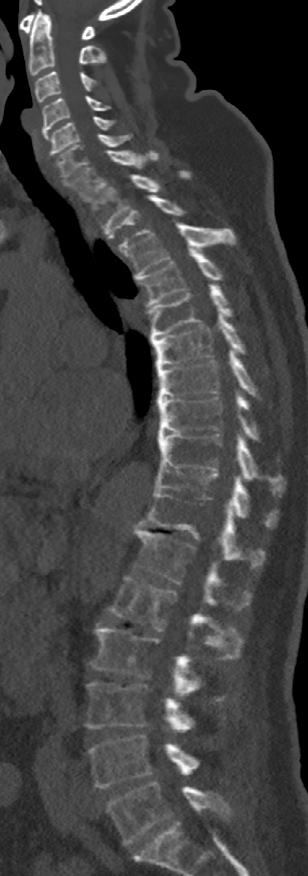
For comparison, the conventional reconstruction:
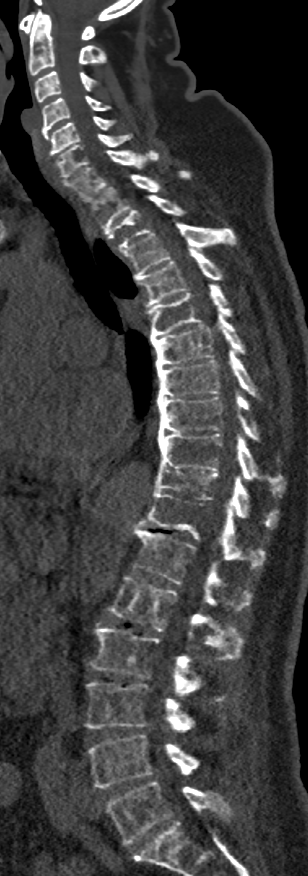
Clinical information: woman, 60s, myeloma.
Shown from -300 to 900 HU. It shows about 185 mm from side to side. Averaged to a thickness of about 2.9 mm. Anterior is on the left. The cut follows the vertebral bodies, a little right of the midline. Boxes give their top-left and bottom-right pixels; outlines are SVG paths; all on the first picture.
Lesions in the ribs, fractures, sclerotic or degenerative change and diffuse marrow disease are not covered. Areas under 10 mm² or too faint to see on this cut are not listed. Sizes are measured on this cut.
First image: spine CT, sagittal reformat, virtual monoenergetic reconstruction at 80 keV; non-contrast, dual-layer spectral CT.
The image shows C1 to L5.
Findings:
9 x 6 mm lytic lesion, at x1=33 y1=42 x2=42 y2=55.
9 x 8 mm lytic lesion, at x1=73 y1=148 x2=85 y2=161.
15 x 10 mm lytic lesion, at x1=95 y1=201 x2=116 y2=222.
21 x 8 mm lytic lesion, outline M135 219H141L144 227L141 230L136 231L131 236L124 237L120 242L115 241L116 230L124 225H135Z.
7 x 5 mm lytic lesion, at x1=138 y1=258 x2=148 y2=267.
6 x 4 mm lytic lesion, at x1=152 y1=287 x2=158 y2=295.
6 x 3 mm lytic lesion, at x1=167 y1=271 x2=175 y2=276.
28 x 11 mm lytic lesion, outline M190 300L195 301V305L191 306L195 309L192 310L187 317L173 322L163 330L157 327L156 323L162 315V312L166 308L176 307Z.
8 x 6 mm lytic lesion, at x1=167 y1=348 x2=177 y2=360.
7 x 4 mm lytic lesion, at x1=202 y1=333 x2=208 y2=344.
6 x 5 mm lytic lesion, at x1=179 y1=415 x2=187 y2=423.
5 x 3 mm lytic lesion, at x1=198 y1=407 x2=203 y2=414.
7 x 5 mm lytic lesion, at x1=210 y1=416 x2=219 y2=423.
27 x 14 mm lytic lesion, outline M182 440L199 441L202 445L214 443L216 445V454L207 459L203 464L188 463L185 461L179 462L172 452L174 447Z.
13 x 7 mm lytic lesion, at x1=162 y1=474 x2=182 y2=485.
27 x 16 mm lytic lesion, outline M164 497L182 500L189 505L196 506L197 514L195 523L183 522L171 524L169 521L162 523L156 517V501Z.
18 x 12 mm lytic lesion, at x1=161 y1=539 x2=191 y2=558.
15 x 9 mm lytic lesion, in 3 parts (size of the first), x1=136 y1=595 x2=151 y2=619, x1=118 y1=584 x2=133 y2=608 and x1=158 y1=604 x2=169 y2=616.
31 x 18 mm lytic lesion, outline M112 634L115 637L126 635L127 639L135 644L138 641L153 642L155 648L150 656L149 669H141L136 661L137 657L133 654L126 656L125 661H122L119 652H112V649L108 645V640Z.
23 x 20 mm lytic lesion, outline M104 688L105 691L110 695L117 693L120 697L119 703L124 710L118 715H113L114 711L112 707L110 705H105L104 711L99 717V723H93L92 705L94 699L97 700L99 698L98 696L94 695V691L96 690L101 692Z.
14 x 6 mm lytic lesion, at x1=97 y1=760 x2=106 y2=783.
24 x 15 mm lytic lesion, outline M148 787H152L155 792V803L153 808L156 809V811L153 808H148L146 811L148 813L149 819H146L141 825L138 823L132 814L131 810L134 806L133 803L135 799L138 802H140L142 799L144 801L149 798Z.